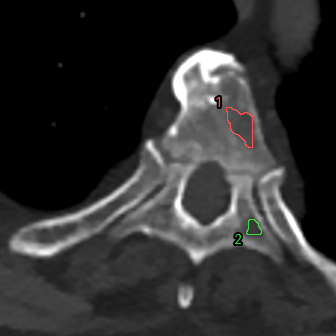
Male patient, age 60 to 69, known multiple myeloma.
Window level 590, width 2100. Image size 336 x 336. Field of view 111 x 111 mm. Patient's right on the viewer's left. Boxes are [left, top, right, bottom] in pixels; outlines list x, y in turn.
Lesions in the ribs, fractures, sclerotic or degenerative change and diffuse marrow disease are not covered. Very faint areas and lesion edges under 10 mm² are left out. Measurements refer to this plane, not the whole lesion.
Spine CT, axial close-up, virtual monoenergetic reconstruction at 40 keV; low-dose technique without contrast.
The slice lies in the thoracic spine.
Levels in the slice: T3, T4 and T5.
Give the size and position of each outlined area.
1. 1.5 x 0.8 cm osteolytic lesion, at [227, 108, 251, 146].
2. 0.5 x 0.4 cm osteolytic lesion, at [247, 220, 260, 233].